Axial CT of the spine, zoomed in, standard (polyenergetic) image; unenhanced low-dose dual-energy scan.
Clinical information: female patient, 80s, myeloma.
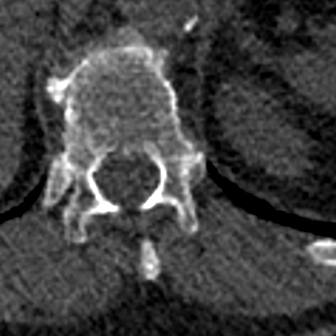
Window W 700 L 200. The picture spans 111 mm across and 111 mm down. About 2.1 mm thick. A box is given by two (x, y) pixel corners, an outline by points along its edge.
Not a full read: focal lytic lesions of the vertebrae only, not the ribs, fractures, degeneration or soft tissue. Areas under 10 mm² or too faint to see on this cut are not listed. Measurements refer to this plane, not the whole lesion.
Thoracic spine.
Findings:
No lytic lesion was outlined on this cut.